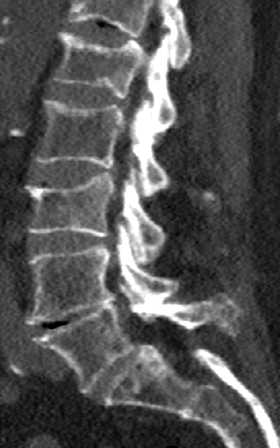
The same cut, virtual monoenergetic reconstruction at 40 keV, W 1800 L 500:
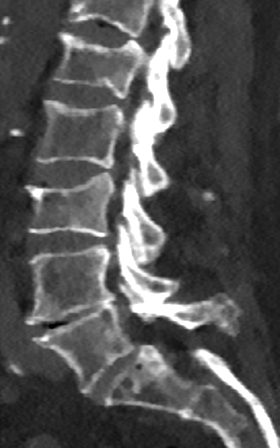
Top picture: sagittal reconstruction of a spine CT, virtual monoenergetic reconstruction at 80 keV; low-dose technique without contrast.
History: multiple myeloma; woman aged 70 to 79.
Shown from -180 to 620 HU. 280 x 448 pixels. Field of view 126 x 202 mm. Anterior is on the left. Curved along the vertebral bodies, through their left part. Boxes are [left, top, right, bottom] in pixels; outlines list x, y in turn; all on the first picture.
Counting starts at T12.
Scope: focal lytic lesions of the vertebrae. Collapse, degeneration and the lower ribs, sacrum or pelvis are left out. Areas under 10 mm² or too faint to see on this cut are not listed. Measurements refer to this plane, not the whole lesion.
Levels shown: T12 to L5.
Spine lesions on this image:
| Finding | Size | Location |
|---|---|---|
| lytic lesion | 0.5 x 0.3 cm | [103, 311, 110, 321] |